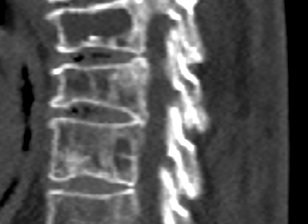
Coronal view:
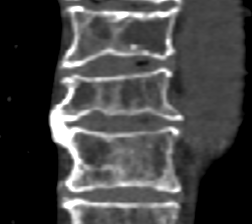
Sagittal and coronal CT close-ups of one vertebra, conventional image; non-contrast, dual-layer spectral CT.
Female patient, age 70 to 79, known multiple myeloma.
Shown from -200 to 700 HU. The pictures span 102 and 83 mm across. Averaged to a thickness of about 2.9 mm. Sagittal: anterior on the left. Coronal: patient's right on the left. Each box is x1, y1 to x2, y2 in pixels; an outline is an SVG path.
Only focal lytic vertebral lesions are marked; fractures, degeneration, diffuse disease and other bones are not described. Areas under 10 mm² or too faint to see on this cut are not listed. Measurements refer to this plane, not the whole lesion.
Thoracic spine.
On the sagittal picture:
23 x 12 mm focal osteolytic lesion, at x1=60 y1=9 x2=130 y2=46.
9 x 7 mm focal osteolytic lesion, in 3 parts (size of the first), x1=66 y1=71 x2=89 y2=93, x1=96 y1=71 x2=108 y2=97 and x1=120 y1=91 x2=133 y2=106.
11 x 5 mm focal osteolytic lesion, at x1=114 y1=138 x2=130 y2=170.
Partly shown focal osteolytic lesion, at x1=54 y1=204 x2=68 y2=223.
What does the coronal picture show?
- 18 x 12 mm focal osteolytic lesion, in 2 parts (size of the first), x1=119 y1=17 x2=168 y2=52 and x1=89 y1=17 x2=109 y2=39.
- 10 x 7 mm focal osteolytic lesion, at x1=71 y1=83 x2=94 y2=109.
- 14 x 10 mm focal osteolytic lesion, at x1=121 y1=77 x2=159 y2=107.
- 12 x 9 mm focal osteolytic lesion, in 2 parts (size of the first), x1=77 y1=134 x2=109 y2=164 and x1=93 y1=172 x2=111 y2=180.
- 10 x 5 mm focal osteolytic lesion, at x1=151 y1=144 x2=165 y2=174.
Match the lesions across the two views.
Sagittal x1=114 y1=138 x2=130 y2=170 matches coronal x1=151 y1=144 x2=165 y2=174; AP 5 mm, transverse 5 mm, craniocaudal 11 mm.